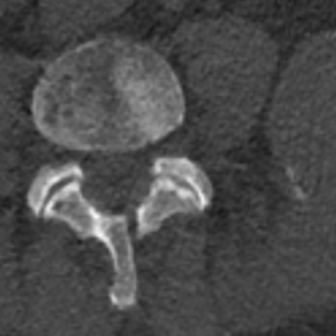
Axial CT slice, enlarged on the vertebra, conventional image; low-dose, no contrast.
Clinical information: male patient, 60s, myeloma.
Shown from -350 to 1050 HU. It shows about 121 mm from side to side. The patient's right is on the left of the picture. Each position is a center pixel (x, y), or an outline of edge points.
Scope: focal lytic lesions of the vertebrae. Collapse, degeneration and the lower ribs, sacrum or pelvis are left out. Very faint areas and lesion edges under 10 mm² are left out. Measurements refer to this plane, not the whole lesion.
The slice lies in the lumbar spine.
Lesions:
9 mm focal osteolytic lesion, in 2 parts (size of the first), center (109, 102) and center (100, 137); mean about 40 HU.